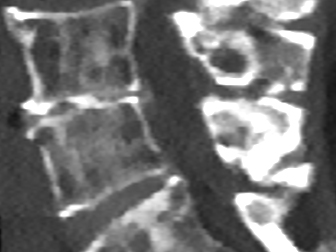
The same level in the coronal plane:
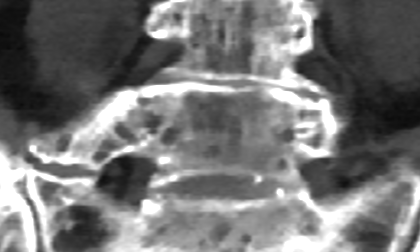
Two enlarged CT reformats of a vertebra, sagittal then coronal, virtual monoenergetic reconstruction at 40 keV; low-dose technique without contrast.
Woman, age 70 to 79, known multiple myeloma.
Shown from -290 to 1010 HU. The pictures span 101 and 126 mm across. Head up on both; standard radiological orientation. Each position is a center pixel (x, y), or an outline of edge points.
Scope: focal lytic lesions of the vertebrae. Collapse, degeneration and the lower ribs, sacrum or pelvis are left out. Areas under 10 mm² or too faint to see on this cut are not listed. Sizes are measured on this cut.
Lumbar spine.
The pictures are centered on L5. Also in view: L3 and L4.
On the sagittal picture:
[{"label": "focal osteolytic lesion", "size": "24 x 9 mm", "location": "in 4 parts (size of the first), center (43, 56), center (118, 35), center (78, 53) and center (122, 70)"},
{"label": "focal osteolytic lesion", "size": "10 x 7 mm", "location": "center (228, 60)"},
{"label": "focal osteolytic lesion", "size": "10 x 5 mm", "location": "in 2 parts (size of the first), center (66, 183) and center (44, 134)"},
{"label": "focal osteolytic lesion", "size": "11 x 6 mm", "location": "center (130, 123)"}]
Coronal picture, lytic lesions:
[{"label": "focal osteolytic lesion", "size": "8 x 6 mm", "location": "center (239, 56)"},
{"label": "focal osteolytic lesion", "size": "19 x 11 mm", "location": "center (213, 114)"}]
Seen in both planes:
Sagittal center (130, 123) matches coronal center (213, 114); AP 6 mm, transverse 16 mm, craniocaudal 12 mm.